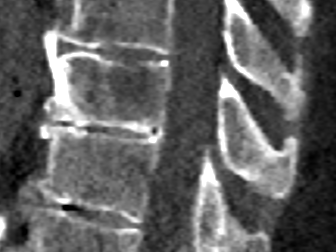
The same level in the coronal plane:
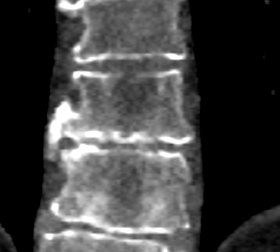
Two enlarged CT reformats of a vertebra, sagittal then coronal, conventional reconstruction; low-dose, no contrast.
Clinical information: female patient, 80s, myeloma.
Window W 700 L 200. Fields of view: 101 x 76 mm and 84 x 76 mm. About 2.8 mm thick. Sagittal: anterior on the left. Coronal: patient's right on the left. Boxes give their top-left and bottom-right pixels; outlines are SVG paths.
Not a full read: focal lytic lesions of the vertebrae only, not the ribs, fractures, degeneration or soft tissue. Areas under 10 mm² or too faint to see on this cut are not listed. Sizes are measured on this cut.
The pictures show the thoracic spine.
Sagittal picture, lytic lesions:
| Finding | Size | Location |
|---|---|---|
| lytic lesion | 1.5 x 1.2 cm, attenuation near 40 HU | x1=106 y1=67 x2=155 y2=106 |
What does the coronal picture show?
| Finding | Size | Location |
|---|---|---|
| lytic lesion | 1.8 x 1.2 cm, attenuation near 40 HU | x1=111 y1=76 x2=169 y2=119 |
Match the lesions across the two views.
The lesion at x1=106 y1=67 x2=155 y2=106 (sagittal) is the one at x1=111 y1=76 x2=169 y2=119 (coronal): 15 mm front to back, 18 mm side to side, 13 mm tall.